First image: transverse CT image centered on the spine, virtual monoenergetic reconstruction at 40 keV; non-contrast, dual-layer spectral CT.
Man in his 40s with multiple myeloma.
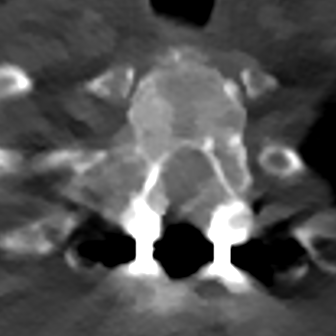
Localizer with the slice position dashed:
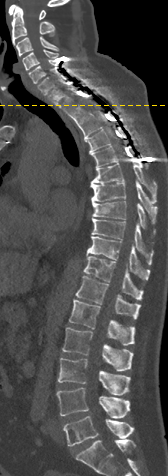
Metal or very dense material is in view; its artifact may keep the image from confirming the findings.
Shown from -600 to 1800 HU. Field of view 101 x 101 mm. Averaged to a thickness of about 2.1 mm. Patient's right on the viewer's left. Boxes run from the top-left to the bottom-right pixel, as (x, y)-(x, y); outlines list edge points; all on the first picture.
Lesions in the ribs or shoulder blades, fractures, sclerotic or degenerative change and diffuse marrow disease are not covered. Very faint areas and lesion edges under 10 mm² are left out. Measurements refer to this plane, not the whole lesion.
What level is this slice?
The slice cuts parts of T1, T2 and T3.
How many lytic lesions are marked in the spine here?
No lytic lesion was outlined on this cut.